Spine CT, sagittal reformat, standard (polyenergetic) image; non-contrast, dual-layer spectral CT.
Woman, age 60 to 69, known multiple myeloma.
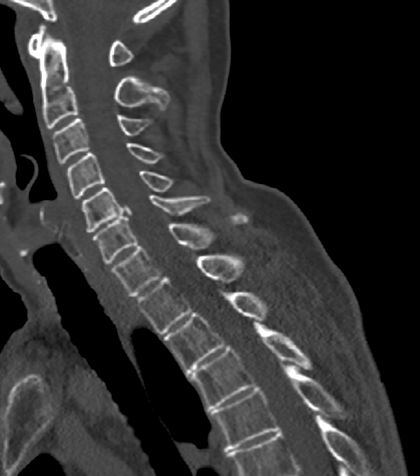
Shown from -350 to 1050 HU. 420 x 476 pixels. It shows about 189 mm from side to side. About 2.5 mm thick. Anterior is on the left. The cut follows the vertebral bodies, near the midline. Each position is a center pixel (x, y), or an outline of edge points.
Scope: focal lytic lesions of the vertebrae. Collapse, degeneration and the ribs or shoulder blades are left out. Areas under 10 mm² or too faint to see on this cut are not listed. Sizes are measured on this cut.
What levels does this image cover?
The image shows C1 to T5.
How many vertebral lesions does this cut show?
Eight lytic lesions.
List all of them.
- Lytic lesion, 0.9 x 0.6 cm, at center (56, 94).
- Lytic lesion, 0.4 x 0.3 cm, at center (97, 216).
- Lytic lesion, 1.3 x 0.5 cm, at center (184, 351).
- Lytic lesion, 1.4 x 0.4 cm, at center (203, 330).
- Lytic lesion, 1.1 x 0.4 cm, at center (209, 383).
- Lytic lesion, 1.0 x 0.4 cm, at center (284, 350).
- Lytic lesion, 1.2 x 0.4 cm, at center (232, 428).
- Lytic lesion, 0.5 x 0.4 cm, seen as 2 separate areas, of which the first was measured, center (284, 464) and center (283, 446).